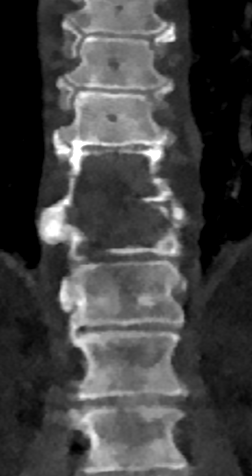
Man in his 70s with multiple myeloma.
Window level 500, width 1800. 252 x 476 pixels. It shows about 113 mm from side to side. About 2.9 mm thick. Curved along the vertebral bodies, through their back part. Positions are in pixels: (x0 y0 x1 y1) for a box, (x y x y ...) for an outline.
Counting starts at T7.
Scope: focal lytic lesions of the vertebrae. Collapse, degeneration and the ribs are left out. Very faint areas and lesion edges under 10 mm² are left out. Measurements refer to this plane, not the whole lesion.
Spine CT, coronal reformat, 40 keV virtual monoenergetic image; non-contrast, dual-layer spectral CT.
Vertebrae in view: T7 to L2.
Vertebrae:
T7: (73 0 164 33)
T8: (68 37 162 89)
T9: (65 92 166 148)
T10: (65 149 171 197)
T11: (46 152 183 259)
T12: (70 262 183 327)
L1: (71 332 185 398)
L2: (71 407 185 471)
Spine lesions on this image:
49 x 42 mm lytic lesion, outline (114 152 148 158 148 181 155 193 138 202 157 210 166 223 144 230 144 243 149 246 92 249 89 243 95 238 69 222 67 208 84 159 105 155 111 160 109 154).
Summary: one lytic lesion.